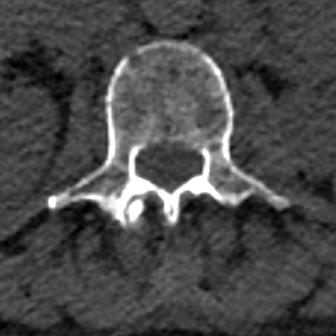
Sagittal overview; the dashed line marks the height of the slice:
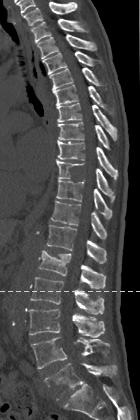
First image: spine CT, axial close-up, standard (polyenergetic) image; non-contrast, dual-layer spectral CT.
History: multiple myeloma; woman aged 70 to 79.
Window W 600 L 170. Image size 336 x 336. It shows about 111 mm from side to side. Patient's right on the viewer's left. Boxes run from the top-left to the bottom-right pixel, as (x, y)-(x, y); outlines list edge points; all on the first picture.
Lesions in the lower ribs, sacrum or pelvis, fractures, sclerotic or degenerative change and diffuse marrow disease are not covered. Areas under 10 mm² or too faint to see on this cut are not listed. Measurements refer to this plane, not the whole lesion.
The slice cuts parts of L1 and L2.
The vertebra's cross-section is at (46, 42)-(288, 222).
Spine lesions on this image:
5 x 4 mm focal osteolytic lesion, at (129, 54)-(142, 68). Focal osteolytic lesion, 6 x 3 mm, at (203, 110)-(218, 121).
Summary: two focal osteolytic lesions.